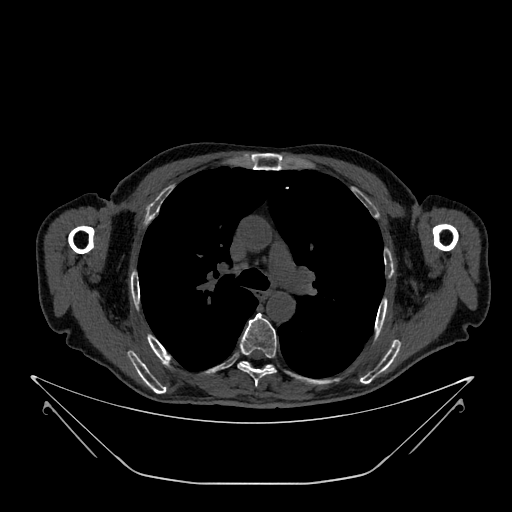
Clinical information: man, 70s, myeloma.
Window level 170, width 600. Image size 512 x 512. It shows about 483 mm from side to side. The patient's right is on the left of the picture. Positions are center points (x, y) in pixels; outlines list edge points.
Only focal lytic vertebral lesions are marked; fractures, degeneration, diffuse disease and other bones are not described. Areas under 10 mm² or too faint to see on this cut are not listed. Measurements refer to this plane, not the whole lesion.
Transverse CT image of the body, conventional image; low-dose technique without contrast.
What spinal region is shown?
Thoracic spine.
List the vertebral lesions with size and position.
No focal lytic lesion is marked on this image.